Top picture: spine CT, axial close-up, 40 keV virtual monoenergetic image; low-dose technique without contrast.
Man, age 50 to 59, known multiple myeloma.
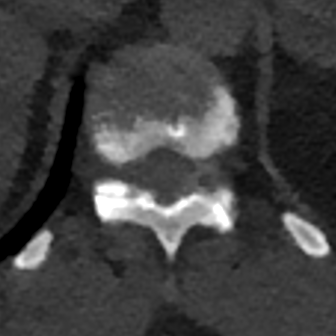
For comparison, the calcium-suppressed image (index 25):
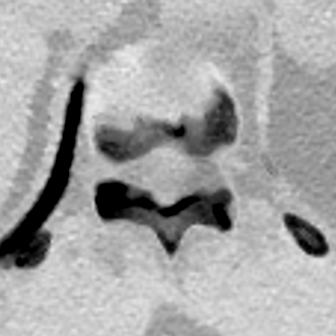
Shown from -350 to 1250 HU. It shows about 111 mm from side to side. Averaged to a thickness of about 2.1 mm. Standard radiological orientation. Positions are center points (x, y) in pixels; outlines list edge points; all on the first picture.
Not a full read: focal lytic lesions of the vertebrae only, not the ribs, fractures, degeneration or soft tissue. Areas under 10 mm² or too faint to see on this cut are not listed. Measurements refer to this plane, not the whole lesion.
The slice lies in the thoracic spine.
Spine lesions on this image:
No lytic lesion is recorded on this cut.